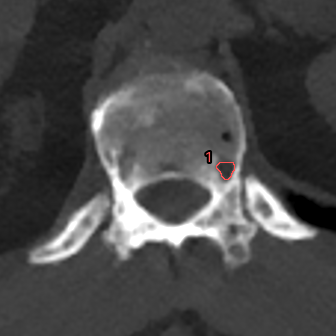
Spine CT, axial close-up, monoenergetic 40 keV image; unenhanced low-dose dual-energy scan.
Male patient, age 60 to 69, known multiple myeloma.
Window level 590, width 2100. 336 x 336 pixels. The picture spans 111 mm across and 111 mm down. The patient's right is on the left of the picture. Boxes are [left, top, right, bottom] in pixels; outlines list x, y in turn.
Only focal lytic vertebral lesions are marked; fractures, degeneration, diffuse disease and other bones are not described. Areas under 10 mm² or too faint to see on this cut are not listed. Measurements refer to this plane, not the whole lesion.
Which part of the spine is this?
Thoracic spine.
Level: T12.
T12 lies at [92, 74, 254, 265].
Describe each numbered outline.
1. Focal osteolytic lesion, 6 by 5 mm, at [217, 163, 233, 178].